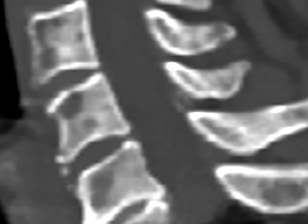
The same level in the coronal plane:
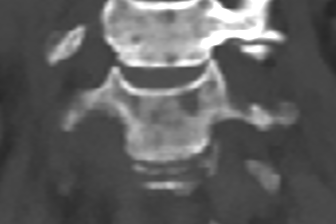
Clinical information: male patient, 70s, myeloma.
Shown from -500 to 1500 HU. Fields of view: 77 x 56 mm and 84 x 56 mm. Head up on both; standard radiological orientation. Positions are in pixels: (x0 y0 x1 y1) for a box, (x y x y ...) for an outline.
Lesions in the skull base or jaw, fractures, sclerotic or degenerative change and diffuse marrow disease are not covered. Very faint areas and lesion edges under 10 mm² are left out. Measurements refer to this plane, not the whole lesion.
Two enlarged CT reformats of a vertebra, sagittal then coronal, monoenergetic 40 keV image; low-dose technique without contrast.
Region: cervical spine.
The pictures are centered on C5. Neighbors in view: C4, C6 and C7.
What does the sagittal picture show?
5 by 3 mm osteolytic lesion, at (40 50 51 68). Osteolytic lesion, 7 by 4 mm, at (60 93 82 116). 6 by 4 mm osteolytic lesion, at (94 177 109 200).
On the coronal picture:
6 by 5 mm osteolytic lesion, at (179 91 197 113).
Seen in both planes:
Sagittal (60 93 82 116) matches coronal (179 91 197 113); AP 6 mm, transverse 5 mm, craniocaudal 6 mm.